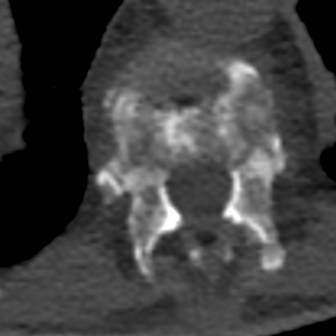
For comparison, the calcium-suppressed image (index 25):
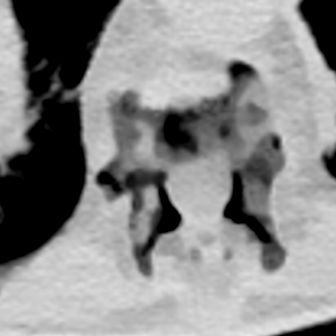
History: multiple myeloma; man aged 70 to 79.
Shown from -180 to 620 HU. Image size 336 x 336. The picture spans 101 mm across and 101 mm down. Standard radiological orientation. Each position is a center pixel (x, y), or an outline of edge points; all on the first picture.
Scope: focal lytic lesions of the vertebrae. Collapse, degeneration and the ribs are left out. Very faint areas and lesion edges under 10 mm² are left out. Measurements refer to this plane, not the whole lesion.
Top picture: axial CT slice, enlarged on the vertebra, monoenergetic 80 keV image; low-dose technique without contrast.
Thoracic spine.
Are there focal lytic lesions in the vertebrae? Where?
Lytic lesion, 11 by 8 mm, outline (143, 133) (151, 135) (154, 162) (148, 156) (137, 164) (131, 164) (129, 151).
Lytic lesion, 21 by 9 mm, outline (247, 84) (251, 84) (258, 91) (258, 104) (246, 104) (245, 123) (253, 128) (257, 123) (265, 123) (265, 133) (252, 147) (251, 153) (246, 149) (236, 121) (236, 101) (243, 94).